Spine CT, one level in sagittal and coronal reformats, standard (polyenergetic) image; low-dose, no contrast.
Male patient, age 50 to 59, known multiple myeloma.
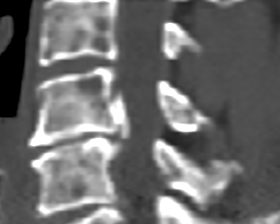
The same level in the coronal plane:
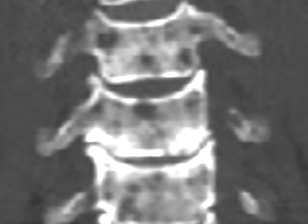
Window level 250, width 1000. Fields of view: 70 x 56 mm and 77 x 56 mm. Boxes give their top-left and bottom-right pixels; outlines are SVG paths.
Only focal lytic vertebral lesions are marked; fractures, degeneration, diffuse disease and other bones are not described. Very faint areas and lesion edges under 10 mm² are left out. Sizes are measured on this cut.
Region: cervical spine.
The pictures are centered on C4. Also in view: C3, C5 and C6.
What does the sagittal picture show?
- 6 by 5 mm osteolytic lesion, at x1=77 y1=76 x2=101 y2=94.
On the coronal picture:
6 by 4 mm osteolytic lesion, at x1=98 y1=31 x2=117 y2=50.
4 by 3 mm osteolytic lesion, at x1=180 y1=48 x2=191 y2=64.
6 by 4 mm osteolytic lesion, at x1=133 y1=104 x2=156 y2=119.
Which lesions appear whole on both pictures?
Sagittal x1=77 y1=76 x2=101 y2=94 matches coronal x1=133 y1=104 x2=156 y2=119; AP 6 mm, transverse 6 mm, craniocaudal 5 mm.